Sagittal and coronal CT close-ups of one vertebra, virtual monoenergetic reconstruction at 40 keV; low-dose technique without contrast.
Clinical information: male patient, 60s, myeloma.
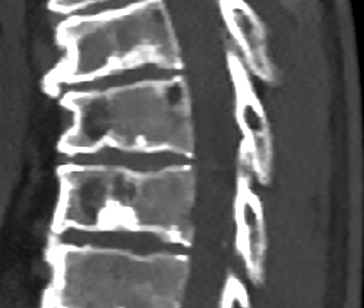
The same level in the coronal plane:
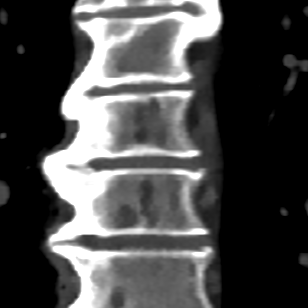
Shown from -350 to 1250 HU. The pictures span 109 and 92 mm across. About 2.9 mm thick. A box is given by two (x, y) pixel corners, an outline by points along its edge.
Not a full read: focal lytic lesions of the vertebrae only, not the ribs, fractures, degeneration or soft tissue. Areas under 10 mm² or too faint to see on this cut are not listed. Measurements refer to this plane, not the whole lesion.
Region: thoracic spine.
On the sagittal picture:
[{"label": "focal lytic lesion", "size": "12 x 8 mm", "location": "(84, 101)-(111, 140)"},
{"label": "focal lytic lesion", "size": "6 x 4 mm", "location": "(167, 84)-(180, 104)"},
{"label": "focal lytic lesion", "size": "12 x 7 mm", "location": "(80, 177)-(102, 218)"}]
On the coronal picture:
[{"label": "focal lytic lesion", "size": "14 x 9 mm", "location": "(134, 100)-(165, 143)"},
{"label": "focal lytic lesion", "size": "16 x 11 mm", "location": "outline (143, 180) (152, 185) (152, 202) (149, 210) (155, 213) (155, 224) (139, 221) (126, 227) (119, 227) (117, 213) (122, 206) (129, 205) (138, 212) (143, 208) (140, 203) (143, 197) (140, 182)"},
{"label": "focal lytic lesion", "size": "partly visible", "location": "(111, 291)-(123, 307)"}]
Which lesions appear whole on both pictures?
Sagittal (84, 101)-(111, 140) matches coronal (134, 100)-(165, 143); AP 8 mm, transverse 9 mm, craniocaudal 13 mm.
The lesion at (80, 177)-(102, 218) (sagittal) is the one at (117, 180)-(155, 227) (coronal): 7 mm front to back, 12 mm side to side, 14 mm tall.